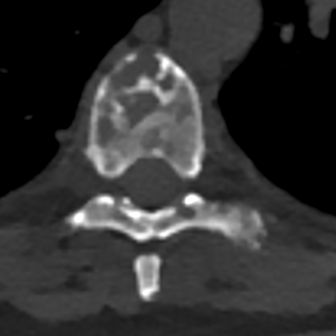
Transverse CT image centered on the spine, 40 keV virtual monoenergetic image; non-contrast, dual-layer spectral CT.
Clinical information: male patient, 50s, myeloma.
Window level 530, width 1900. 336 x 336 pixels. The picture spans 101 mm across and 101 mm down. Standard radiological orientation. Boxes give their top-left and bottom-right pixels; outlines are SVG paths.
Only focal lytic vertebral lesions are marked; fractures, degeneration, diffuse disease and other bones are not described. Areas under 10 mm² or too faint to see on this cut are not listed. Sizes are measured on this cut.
Region: thoracic spine.
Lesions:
- 16 by 10 mm focal osteolytic lesion, in 4 parts (size of the first), outline M146 47L152 49V55L158 61L155 79L138 76L133 84L115 88L111 75L132 63Z, x1=119 y1=93 x2=165 y2=126, x1=98 y1=117 x2=116 y2=147 and x1=157 y1=75 x2=171 y2=89.